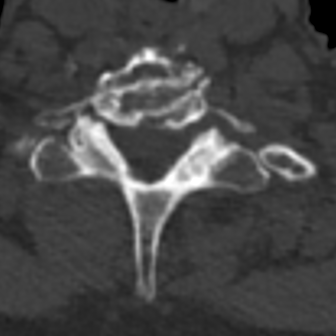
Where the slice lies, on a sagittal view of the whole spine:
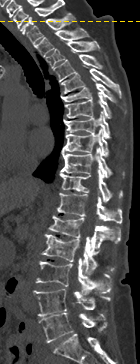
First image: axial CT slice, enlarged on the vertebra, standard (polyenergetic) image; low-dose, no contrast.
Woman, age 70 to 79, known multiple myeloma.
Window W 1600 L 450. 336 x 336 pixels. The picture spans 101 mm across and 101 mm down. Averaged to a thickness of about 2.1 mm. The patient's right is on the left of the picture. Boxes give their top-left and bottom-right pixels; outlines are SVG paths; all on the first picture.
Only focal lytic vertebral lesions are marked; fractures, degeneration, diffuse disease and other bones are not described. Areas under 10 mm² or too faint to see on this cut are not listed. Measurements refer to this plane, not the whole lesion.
The slice cuts parts of C6, C7 and T1.
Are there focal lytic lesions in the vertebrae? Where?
[{"label": "lytic lesion", "size": "14 by 5 mm", "location": "outline M144 64L159 67L166 75L141 76L131 82L120 81V78L127 77L133 68Z"}]